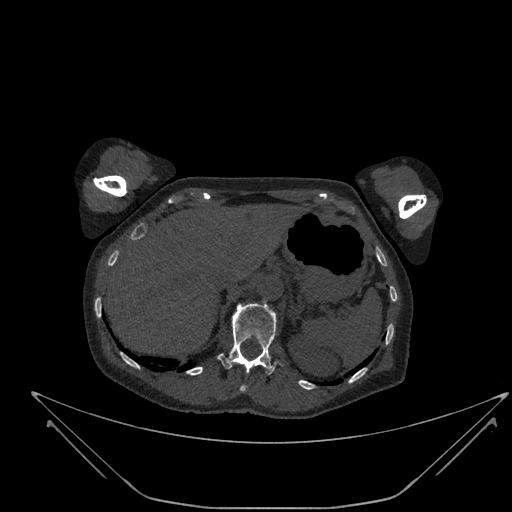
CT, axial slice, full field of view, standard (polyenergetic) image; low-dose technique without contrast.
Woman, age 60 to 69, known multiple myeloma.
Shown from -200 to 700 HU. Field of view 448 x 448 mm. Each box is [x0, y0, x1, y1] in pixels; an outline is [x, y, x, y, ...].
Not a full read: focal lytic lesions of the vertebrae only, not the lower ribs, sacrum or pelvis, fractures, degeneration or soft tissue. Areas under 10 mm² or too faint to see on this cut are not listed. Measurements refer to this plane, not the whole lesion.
Region: lumbar spine.
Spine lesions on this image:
No focal lytic lesion is marked on this image.